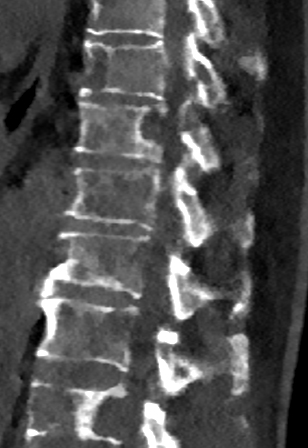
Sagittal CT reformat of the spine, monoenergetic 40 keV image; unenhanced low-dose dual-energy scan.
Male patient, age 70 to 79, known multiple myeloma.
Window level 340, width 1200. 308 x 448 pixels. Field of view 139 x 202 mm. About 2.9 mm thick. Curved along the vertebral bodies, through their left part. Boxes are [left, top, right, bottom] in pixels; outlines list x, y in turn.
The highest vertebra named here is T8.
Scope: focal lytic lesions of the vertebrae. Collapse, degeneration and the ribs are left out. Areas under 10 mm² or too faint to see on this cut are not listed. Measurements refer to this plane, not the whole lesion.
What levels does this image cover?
The image shows T8 to L2.
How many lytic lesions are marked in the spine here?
Seven focal osteolytic lesions.
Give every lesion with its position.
Partly shown focal osteolytic lesion, at [98, 0, 115, 25].
19 mm focal osteolytic lesion, at [88, 50, 106, 90].
6 mm focal osteolytic lesion, at [198, 67, 207, 78].
14 mm focal osteolytic lesion, at [142, 108, 158, 139].
6 mm focal osteolytic lesion, at [75, 262, 88, 270].
11 mm focal osteolytic lesion, at [107, 313, 130, 334].
24 mm focal osteolytic lesion, in 2 parts (size of the first), outline [41, 386, 53, 391, 62, 390, 65, 394, 72, 396, 71, 401, 74, 408, 70, 413, 74, 417, 73, 427, 58, 428, 58, 422, 51, 422, 44, 429, 34, 427, 31, 405, 36, 388] and [93, 397, 120, 436].